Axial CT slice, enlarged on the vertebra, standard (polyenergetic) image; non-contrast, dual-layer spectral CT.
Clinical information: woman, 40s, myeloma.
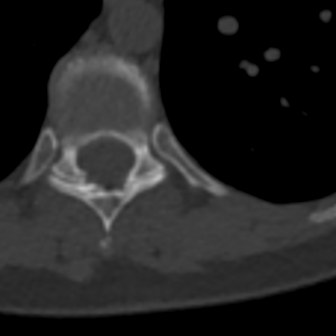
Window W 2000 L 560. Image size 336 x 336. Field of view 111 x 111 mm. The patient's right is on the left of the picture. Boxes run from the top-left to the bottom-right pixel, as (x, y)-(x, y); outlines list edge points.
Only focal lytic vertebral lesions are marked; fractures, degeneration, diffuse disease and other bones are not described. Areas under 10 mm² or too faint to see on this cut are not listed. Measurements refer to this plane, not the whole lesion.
Thoracic spine.
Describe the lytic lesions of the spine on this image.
No lytic lesion is recorded on this cut.